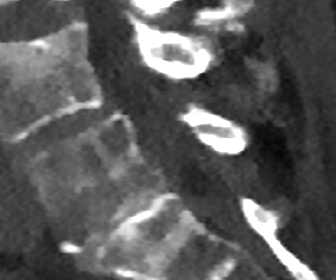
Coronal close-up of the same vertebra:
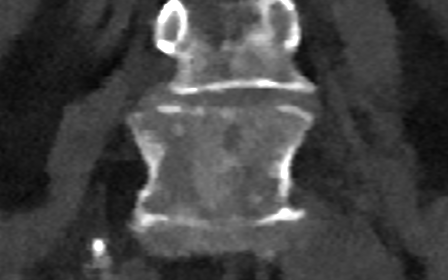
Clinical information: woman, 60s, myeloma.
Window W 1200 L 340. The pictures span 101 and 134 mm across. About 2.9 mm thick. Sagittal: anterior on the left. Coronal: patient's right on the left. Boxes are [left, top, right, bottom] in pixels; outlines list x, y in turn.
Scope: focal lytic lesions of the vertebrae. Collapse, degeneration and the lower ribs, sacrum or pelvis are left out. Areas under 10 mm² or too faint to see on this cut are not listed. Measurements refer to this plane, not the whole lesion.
Sagittal and coronal CT close-ups of one vertebra, virtual monoenergetic reconstruction at 40 keV; low-dose technique without contrast.
Lumbar spine.
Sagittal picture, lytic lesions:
- Focal lytic lesion, 9 mm, at [82, 145, 100, 170].
- Focal lytic lesion, 11 mm, at [101, 121, 127, 156].
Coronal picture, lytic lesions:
Focal lytic lesion, 7 mm, at [213, 59, 233, 79].
Focal lytic lesion, 10 mm, at [271, 14, 286, 45].
Focal lytic lesion, 8 mm, at [223, 124, 238, 149].
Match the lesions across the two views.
Sagittal [82, 145, 100, 170] matches coronal [223, 124, 238, 149]; AP 6 mm, transverse 5 mm, craniocaudal 8 mm.